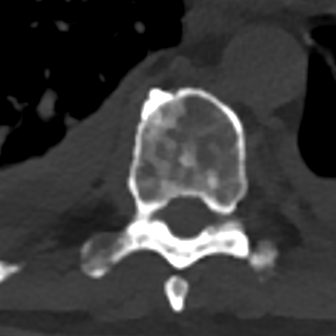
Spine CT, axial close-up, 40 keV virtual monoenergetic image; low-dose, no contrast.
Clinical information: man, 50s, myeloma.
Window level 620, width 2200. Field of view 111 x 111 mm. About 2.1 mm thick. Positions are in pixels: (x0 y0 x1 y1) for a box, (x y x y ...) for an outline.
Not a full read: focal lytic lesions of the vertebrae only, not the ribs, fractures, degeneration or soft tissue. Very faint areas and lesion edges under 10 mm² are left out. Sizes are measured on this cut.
Region: thoracic spine.
The vertebra's cross-section is at (81 88 276 274).
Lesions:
Osteolytic lesion, 18 x 12 mm, in 5 parts (size of the first), outline (188 97 197 97 212 103 215 106 213 112 215 121 209 125 194 125 187 132 186 141 178 142 167 134 171 129 181 130 179 118 186 113 185 100), outline (223 123 229 123 232 126 235 141 227 148 222 148 212 142 210 150 215 155 215 164 211 168 204 168 196 158 199 149 196 139 207 134 214 134), outline (160 146 163 147 168 157 171 157 174 152 178 153 181 166 176 179 170 177 170 164 156 152), (182 169 192 185) and (142 163 155 176).
In all, one osteolytic lesion on this image.